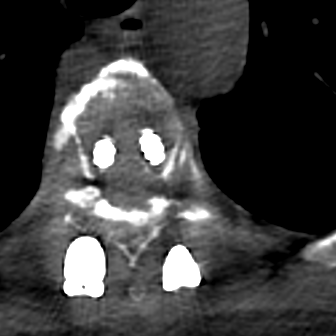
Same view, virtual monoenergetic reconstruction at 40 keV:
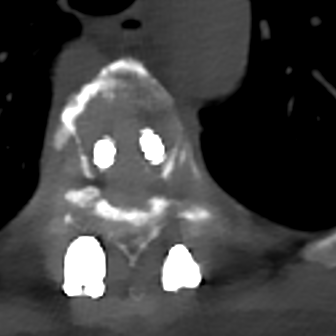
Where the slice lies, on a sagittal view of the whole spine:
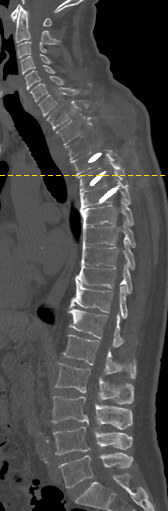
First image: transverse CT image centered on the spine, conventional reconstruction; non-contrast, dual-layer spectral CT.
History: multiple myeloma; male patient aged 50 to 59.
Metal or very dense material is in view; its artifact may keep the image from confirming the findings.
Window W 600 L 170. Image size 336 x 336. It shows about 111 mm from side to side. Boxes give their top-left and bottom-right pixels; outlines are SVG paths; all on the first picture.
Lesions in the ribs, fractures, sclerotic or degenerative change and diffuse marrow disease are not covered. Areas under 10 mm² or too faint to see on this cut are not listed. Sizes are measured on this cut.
The slice cuts parts of T4 and T5.
Recorded lesions:
No lytic lesion was outlined on this cut.